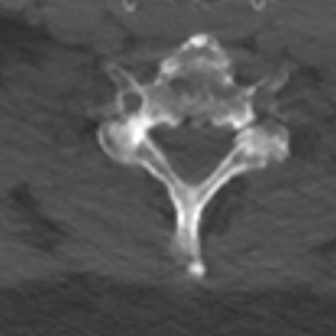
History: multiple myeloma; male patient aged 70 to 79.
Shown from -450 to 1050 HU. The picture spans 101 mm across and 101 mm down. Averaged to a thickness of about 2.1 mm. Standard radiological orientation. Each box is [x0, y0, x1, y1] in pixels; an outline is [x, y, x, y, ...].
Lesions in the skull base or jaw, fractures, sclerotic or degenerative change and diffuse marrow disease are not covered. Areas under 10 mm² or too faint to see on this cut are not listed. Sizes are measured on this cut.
Axial CT of the spine, zoomed in, conventional reconstruction; non-contrast, dual-layer spectral CT.
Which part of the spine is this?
Cervical spine.
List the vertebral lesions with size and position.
- Focal osteolytic lesion, 0.8 x 0.5 cm, at [168, 76, 193, 95].
- Focal osteolytic lesion, 0.9 x 0.4 cm, at [210, 83, 238, 98].